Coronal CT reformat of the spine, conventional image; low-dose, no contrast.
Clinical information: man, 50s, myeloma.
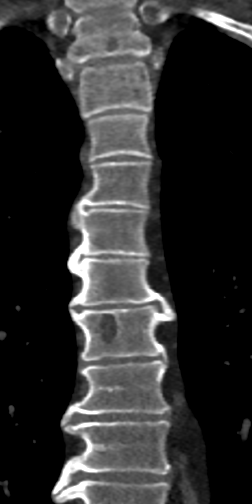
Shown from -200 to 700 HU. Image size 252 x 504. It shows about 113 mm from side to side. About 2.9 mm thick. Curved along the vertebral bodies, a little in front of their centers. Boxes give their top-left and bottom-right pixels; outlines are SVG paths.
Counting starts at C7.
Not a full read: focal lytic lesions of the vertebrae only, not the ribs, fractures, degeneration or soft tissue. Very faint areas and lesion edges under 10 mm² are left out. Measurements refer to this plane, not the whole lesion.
Levels shown: C7 to T10.
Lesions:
| Label | Size on this cut | Position |
|---|---|---|
| lytic lesion | 6 x 5 mm | x1=106 y1=38 x2=117 y2=50 |
| lytic lesion | 4 x 3 mm | x1=134 y1=90 x2=140 y2=98 |
| lytic lesion | 13 x 8 mm, mean about 30 HU | outline M102 315H111L116 323V334L109 343L102 340L98 333Z |